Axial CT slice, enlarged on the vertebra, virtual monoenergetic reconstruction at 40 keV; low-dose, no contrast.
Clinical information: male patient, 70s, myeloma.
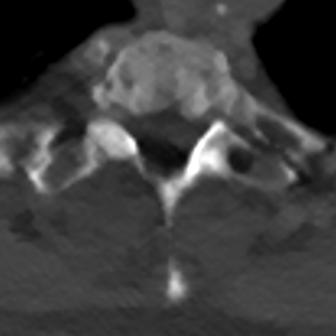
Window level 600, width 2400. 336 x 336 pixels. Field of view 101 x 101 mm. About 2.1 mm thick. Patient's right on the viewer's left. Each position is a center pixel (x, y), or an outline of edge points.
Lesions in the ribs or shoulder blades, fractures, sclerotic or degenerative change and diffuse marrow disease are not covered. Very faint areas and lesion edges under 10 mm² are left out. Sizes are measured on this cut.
Region: thoracic spine.
Levels in the slice: T1 and T2.
Lesions:
Focal lytic lesion, 6 x 3 mm, at center (126, 78).
In all, one focal lytic lesion on this image.